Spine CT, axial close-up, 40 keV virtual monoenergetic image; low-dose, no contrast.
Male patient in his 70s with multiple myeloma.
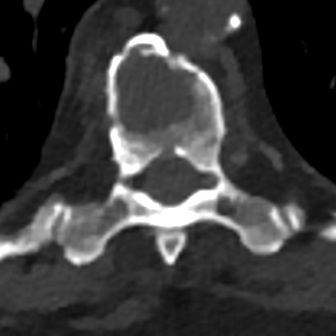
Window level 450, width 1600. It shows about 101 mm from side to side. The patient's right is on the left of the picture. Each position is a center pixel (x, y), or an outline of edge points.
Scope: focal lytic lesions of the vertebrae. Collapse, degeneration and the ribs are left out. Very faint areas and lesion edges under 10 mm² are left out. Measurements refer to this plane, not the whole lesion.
The slice lies in the thoracic spine.
Findings:
Focal osteolytic lesion, 2.7 x 2.4 cm, outline (131, 50) (137, 50) (140, 56) (158, 56) (170, 69) (193, 74) (190, 92) (194, 107) (189, 117) (147, 133) (123, 126) (117, 107) (120, 92) (116, 73). Focal osteolytic lesion, 0.6 x 0.4 cm, at center (226, 207).
Total: two focal osteolytic lesions. The largest measures 2.7 x 2.4 cm.